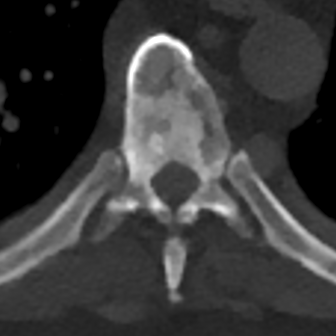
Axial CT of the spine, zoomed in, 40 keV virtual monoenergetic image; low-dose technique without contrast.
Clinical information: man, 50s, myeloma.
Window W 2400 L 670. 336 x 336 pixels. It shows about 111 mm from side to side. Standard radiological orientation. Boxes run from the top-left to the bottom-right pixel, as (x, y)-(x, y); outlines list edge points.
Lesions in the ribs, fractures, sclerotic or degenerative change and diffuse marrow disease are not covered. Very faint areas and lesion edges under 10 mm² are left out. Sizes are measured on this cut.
The slice lies in the thoracic spine.
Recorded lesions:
7 by 5 mm focal lytic lesion, in 2 parts (size of the first), (186, 90)-(203, 108) and (161, 67)-(173, 89).
7 by 3 mm focal lytic lesion, at (204, 117)-(214, 136).